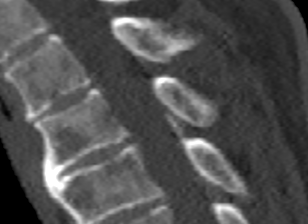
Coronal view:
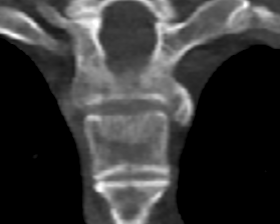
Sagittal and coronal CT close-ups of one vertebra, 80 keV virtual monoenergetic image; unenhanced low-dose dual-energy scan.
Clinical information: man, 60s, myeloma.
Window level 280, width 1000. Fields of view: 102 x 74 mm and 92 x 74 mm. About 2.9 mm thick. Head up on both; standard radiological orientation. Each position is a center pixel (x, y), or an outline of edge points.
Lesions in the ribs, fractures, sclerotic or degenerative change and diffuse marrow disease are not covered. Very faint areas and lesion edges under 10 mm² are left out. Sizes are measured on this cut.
Thoracic spine.
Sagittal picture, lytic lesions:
[{"label": "focal lytic lesion", "size": "11 mm", "location": "outline (61, 129) (67, 129) (73, 134) (88, 139) (89, 142) (62, 158) (58, 154) (61, 143) (56, 137)"},
{"label": "focal lytic lesion", "size": "13 mm", "location": "outline (77, 176) (82, 176) (92, 182) (93, 200) (97, 208) (76, 209) (64, 196) (64, 192)"},
{"label": "focal lytic lesion", "size": "15 mm", "location": "outline (127, 156) (131, 157) (133, 166) (139, 174) (148, 175) (142, 179) (141, 186) (138, 185) (138, 181) (130, 170) (109, 173) (105, 169) (111, 160) (119, 163)"}]
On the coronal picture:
[{"label": "focal lytic lesion", "size": "21 mm", "location": "outline (97, 133) (106, 141) (120, 141) (130, 145) (145, 143) (149, 138) (156, 138) (156, 140) (151, 142) (151, 153) (145, 160) (129, 162) (122, 158) (113, 164) (110, 149) (93, 139)"},
{"label": "focal lytic lesion", "size": "11 mm", "location": "outline (128, 187) (133, 187) (140, 194) (139, 210) (132, 218) (123, 216) (122, 209) (125, 204) (115, 197) (119, 189)"}]
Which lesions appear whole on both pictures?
Sagittal center (72, 143) matches coronal center (124, 148); AP 11 mm, transverse 21 mm, craniocaudal 10 mm.
The lesion at center (81, 192) (sagittal) is the one at center (127, 202) (coronal): 11 mm front to back, 8 mm side to side, 11 mm tall.